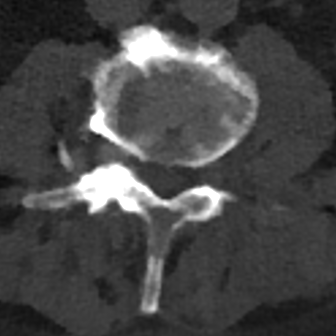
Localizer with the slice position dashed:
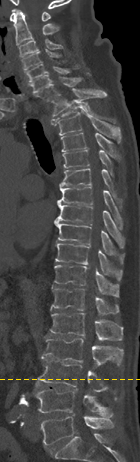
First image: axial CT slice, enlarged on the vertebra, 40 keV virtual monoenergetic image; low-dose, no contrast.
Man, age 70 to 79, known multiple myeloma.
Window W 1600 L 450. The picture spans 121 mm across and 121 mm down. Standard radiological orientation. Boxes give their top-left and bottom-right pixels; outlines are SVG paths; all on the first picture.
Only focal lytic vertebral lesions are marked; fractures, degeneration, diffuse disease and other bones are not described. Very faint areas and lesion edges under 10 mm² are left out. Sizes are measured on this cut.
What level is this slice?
Level: L3.
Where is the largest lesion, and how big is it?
22 mm focal osteolytic lesion, outline M139 77L144 80L137 89L144 93L141 97V105L136 113L137 128L128 135L118 130L116 104L120 100V93L124 85Z.
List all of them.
22 mm focal osteolytic lesion, outline M139 77L144 80L137 89L144 93L141 97V105L136 113L137 128L128 135L118 130L116 104L120 100V93L124 85Z.
11 mm focal osteolytic lesion, outline M153 208H165L173 213H178L179 216L171 225L161 230L150 213Z.